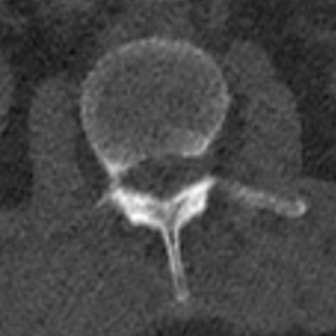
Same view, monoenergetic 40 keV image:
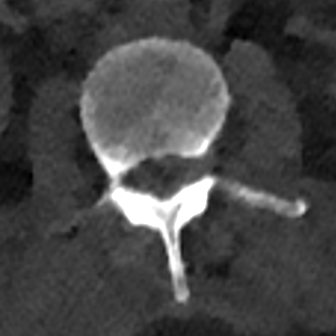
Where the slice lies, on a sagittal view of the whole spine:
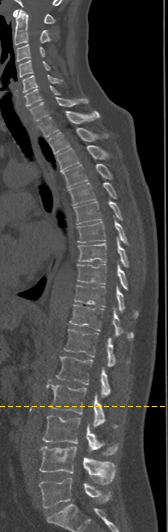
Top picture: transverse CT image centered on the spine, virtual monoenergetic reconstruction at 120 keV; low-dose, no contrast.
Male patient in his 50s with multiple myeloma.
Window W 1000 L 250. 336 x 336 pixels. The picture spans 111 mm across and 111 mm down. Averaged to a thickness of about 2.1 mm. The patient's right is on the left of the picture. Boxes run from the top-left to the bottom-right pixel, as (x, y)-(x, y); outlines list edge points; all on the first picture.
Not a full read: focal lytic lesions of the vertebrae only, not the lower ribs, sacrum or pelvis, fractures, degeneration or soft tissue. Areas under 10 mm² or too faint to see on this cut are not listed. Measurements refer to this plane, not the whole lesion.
Level: L2.
The vertebra's cross-section is at (80, 37)-(304, 302).
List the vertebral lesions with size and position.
No focal lytic lesion is marked on this image.